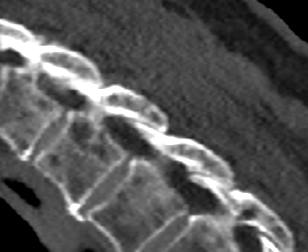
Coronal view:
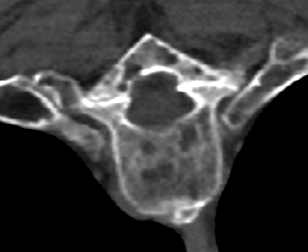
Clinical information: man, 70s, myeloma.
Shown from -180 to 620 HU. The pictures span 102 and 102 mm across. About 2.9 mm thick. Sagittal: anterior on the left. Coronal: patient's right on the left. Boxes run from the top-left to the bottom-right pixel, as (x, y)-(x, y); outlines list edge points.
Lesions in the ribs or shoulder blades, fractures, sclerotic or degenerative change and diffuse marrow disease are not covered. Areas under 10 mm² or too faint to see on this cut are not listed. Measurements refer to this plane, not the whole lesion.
Two enlarged CT reformats of a vertebra, sagittal then coronal, conventional image; low-dose, no contrast.
Region: cervical and thoracic spine.
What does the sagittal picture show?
Focal osteolytic lesion, 16 mm, outline (80, 121) (86, 122) (90, 129) (90, 137) (86, 142) (89, 147) (100, 144) (101, 136) (105, 138) (104, 158) (101, 159) (92, 151) (82, 150) (71, 137) (71, 125); mean about 10 HU.
Focal osteolytic lesion, partly visible, outline (117, 209) (120, 211) (116, 222) (126, 225) (135, 238) (134, 245) (128, 251) (114, 235) (111, 226) (101, 221); mean about 10 HU.
Focal osteolytic lesion, partly visible, at (192, 241)-(206, 251).
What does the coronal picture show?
- Focal osteolytic lesion, 5 mm, at (139, 141)-(154, 154).
- Focal osteolytic lesion, 11 mm, at (142, 161)-(172, 183); mean about 0 HU.
- Focal osteolytic lesion, 10 mm, at (178, 123)-(197, 151); mean about 10 HU.
- Focal osteolytic lesion, 6 mm, at (198, 112)-(207, 129).
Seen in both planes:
Sagittal (70, 121)-(105, 159) matches coronal (178, 123)-(197, 151).